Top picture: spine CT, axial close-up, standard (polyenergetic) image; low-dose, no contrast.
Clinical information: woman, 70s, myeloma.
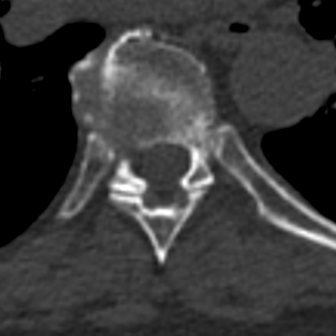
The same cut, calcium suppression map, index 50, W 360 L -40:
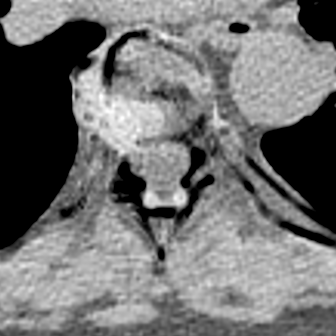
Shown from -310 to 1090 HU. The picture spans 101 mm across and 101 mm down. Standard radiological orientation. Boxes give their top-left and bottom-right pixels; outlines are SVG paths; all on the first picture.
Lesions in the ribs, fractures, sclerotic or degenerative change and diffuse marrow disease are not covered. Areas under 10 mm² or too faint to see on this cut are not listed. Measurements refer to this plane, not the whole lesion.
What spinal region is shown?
Thoracic spine.
The slice cuts parts of T8 and T9.
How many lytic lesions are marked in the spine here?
One focal lytic lesion.
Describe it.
- 9 x 6 mm focal lytic lesion, outline M159 49L172 52L171 69H163L159 63H152L146 58L147 56L150 60L152 53Z.